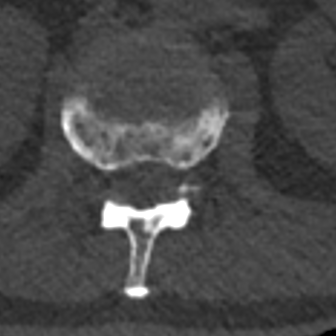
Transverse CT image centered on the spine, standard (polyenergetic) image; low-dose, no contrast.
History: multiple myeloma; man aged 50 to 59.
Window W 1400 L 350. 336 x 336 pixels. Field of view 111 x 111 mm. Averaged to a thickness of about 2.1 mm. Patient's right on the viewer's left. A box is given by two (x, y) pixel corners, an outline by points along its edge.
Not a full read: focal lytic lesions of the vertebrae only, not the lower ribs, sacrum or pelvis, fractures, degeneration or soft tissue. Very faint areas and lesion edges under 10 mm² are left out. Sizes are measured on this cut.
The slice lies in the lumbar spine.
Vertebra: (61, 100)-(227, 298).
Spine lesions on this image:
Focal osteolytic lesion, 6 by 3 mm, at (116, 141)-(125, 157).
Total: one focal osteolytic lesion.